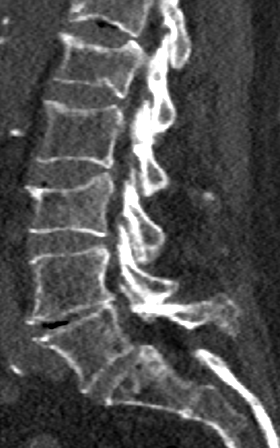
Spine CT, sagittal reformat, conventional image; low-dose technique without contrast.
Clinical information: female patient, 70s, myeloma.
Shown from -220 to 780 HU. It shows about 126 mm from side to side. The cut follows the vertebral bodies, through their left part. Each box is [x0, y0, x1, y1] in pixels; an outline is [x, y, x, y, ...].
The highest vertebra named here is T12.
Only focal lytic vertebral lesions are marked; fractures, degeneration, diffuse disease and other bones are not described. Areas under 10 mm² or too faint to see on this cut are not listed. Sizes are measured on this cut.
The image shows T12 to L5.
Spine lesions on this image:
- 14 mm focal lytic lesion, at [68, 51, 85, 79].
- 5 mm focal lytic lesion, at [103, 311, 110, 321].